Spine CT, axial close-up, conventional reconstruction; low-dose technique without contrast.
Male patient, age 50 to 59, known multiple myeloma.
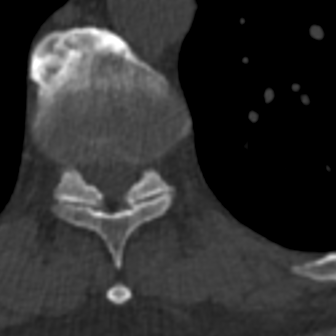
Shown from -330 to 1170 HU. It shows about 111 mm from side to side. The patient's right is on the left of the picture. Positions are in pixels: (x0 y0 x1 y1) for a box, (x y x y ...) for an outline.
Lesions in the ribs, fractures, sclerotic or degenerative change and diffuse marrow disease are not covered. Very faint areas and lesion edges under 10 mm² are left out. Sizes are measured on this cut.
Region: thoracic spine.
The slice cuts parts of T9, T10 and T11.
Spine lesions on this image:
No focal lytic lesion is marked on this image.